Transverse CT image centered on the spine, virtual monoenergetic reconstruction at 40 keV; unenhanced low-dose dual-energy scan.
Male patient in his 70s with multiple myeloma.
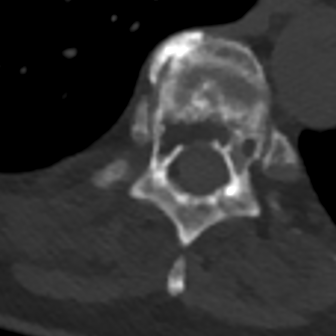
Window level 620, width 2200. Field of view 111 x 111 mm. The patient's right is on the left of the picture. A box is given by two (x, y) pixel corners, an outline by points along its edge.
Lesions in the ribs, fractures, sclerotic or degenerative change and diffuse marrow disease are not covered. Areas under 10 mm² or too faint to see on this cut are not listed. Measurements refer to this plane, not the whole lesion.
The slice lies in the thoracic spine.
Recorded lesions:
| Finding | Size | Location |
|---|---|---|
| lytic lesion | 25 x 11 mm | (159, 119)-(231, 153) |
| lytic lesion | 4 x 3 mm | (245, 140)-(253, 153) |